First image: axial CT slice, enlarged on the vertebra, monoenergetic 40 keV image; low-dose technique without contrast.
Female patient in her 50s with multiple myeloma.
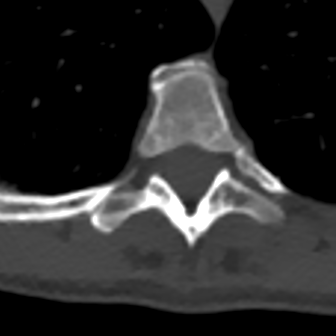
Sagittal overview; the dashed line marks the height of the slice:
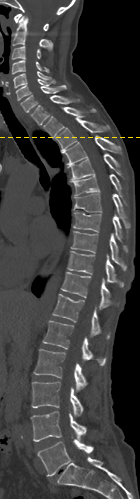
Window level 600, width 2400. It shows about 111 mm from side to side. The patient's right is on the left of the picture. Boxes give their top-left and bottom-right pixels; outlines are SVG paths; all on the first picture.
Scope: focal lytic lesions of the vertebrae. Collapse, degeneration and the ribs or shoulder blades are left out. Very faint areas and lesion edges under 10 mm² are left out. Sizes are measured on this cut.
The slice cuts parts of T3 and T4.
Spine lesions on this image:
No lytic lesion was outlined on this cut.